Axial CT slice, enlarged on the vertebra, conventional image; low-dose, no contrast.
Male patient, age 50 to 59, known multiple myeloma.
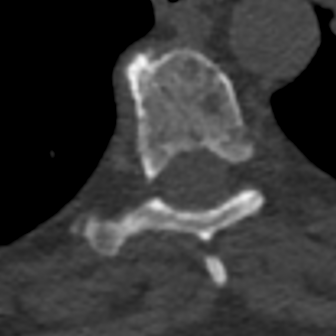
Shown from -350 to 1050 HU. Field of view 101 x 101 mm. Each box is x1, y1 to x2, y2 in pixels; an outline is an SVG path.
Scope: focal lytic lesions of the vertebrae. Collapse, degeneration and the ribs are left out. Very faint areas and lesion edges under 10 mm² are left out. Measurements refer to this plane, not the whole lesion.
Thoracic spine.
The vertebra's cross-section is at x1=86 y1=51 x2=261 y2=255.
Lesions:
Focal lytic lesion, 0.4 x 0.3 cm, at x1=187 y1=60 x2=198 y2=74. 0.7 x 0.6 cm focal lytic lesion, at x1=200 y1=93 x2=222 y2=115.
Total: two focal lytic lesions. The largest measures 0.7 x 0.6 cm.